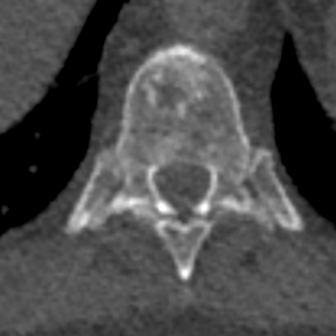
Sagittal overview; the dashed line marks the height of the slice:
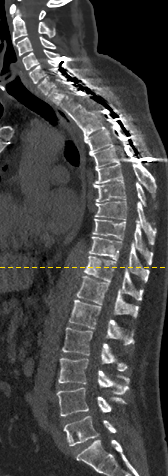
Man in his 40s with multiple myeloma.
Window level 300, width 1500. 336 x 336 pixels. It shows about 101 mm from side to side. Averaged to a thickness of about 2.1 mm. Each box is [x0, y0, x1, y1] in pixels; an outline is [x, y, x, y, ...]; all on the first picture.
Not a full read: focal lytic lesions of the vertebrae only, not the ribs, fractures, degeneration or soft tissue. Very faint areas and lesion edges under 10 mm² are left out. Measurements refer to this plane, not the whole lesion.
First image: axial CT slice, enlarged on the vertebra, standard (polyenergetic) image; low-dose technique without contrast.
Levels in the slice: T10 and T11.
The vertebra's cross-section is at [92, 45, 271, 229].
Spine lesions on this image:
[{"label": "focal osteolytic lesion", "size": "7 x 6 mm", "location": "[159, 84, 179, 106]"}]